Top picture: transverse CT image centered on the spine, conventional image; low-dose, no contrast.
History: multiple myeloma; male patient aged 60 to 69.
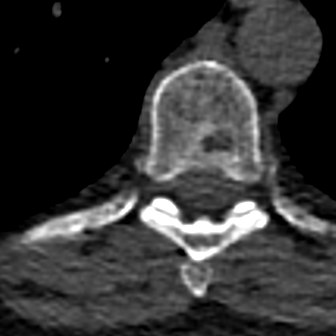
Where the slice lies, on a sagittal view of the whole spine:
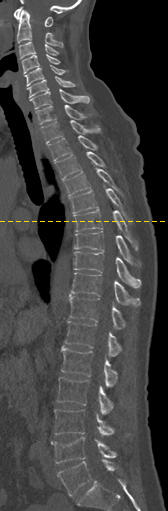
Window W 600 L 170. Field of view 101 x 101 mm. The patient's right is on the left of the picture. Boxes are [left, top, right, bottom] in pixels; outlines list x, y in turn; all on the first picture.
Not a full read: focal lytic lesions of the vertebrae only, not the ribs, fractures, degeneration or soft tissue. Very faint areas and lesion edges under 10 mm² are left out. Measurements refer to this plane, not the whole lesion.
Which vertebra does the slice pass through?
The slice cuts parts of T6, T7 and T8.
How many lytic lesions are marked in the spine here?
One osteolytic lesion.
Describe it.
1.0 x 0.6 cm osteolytic lesion, at [204, 130, 234, 151].